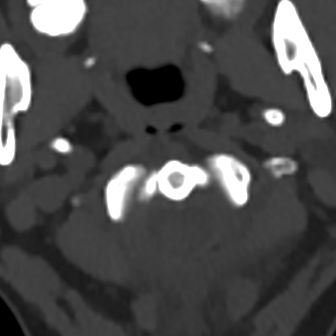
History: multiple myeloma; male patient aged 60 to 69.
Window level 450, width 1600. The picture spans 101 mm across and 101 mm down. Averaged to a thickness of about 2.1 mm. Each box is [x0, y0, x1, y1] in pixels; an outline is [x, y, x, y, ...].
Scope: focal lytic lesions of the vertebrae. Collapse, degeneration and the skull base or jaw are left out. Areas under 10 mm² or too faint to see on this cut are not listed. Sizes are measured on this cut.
Axial CT slice, enlarged on the vertebra, 40 keV virtual monoenergetic image; low-dose, no contrast.
Levels in the slice: C1 and C2.
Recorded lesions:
No lytic lesion is recorded on this cut.